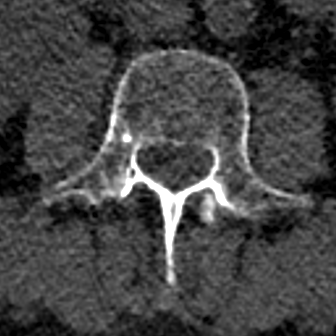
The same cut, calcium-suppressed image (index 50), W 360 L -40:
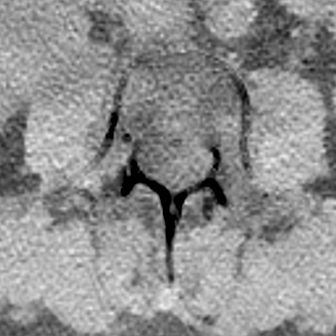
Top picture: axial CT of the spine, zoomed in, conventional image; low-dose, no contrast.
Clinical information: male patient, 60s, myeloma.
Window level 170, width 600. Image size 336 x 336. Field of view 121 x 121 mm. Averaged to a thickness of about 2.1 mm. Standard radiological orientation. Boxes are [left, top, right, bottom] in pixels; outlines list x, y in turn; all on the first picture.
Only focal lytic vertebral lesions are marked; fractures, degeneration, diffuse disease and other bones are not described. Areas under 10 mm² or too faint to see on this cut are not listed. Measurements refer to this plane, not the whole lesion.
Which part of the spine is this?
Region: lumbar spine.
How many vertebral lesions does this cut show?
Two focal lytic lesions.
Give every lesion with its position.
- 0.8 x 0.6 cm focal lytic lesion, at [120, 102, 141, 120].
- 1.5 x 0.8 cm focal lytic lesion, at [218, 100, 241, 141].